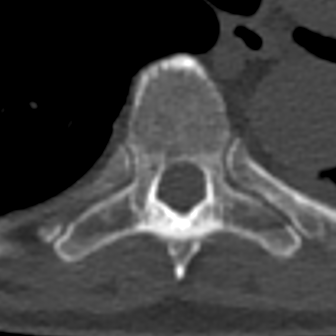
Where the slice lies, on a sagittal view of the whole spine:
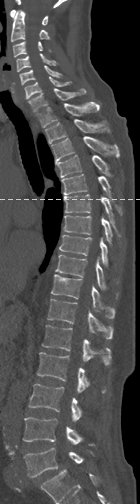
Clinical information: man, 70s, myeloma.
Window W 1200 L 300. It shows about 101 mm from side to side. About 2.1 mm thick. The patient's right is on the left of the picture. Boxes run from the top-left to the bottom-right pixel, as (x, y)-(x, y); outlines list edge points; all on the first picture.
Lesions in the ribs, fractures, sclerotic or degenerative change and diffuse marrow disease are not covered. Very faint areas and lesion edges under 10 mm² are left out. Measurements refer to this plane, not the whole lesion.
First image: transverse CT image centered on the spine, 80 keV virtual monoenergetic image; non-contrast, dual-layer spectral CT.
The slice cuts parts of T5 and T6.
T6 lies at (54, 54)-(300, 261).
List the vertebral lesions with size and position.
No lytic lesion was outlined on this cut.